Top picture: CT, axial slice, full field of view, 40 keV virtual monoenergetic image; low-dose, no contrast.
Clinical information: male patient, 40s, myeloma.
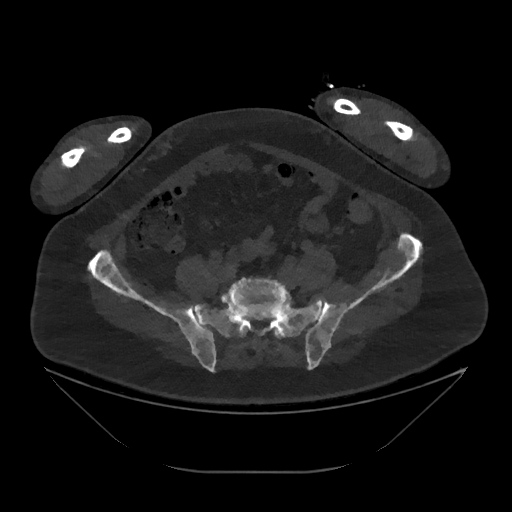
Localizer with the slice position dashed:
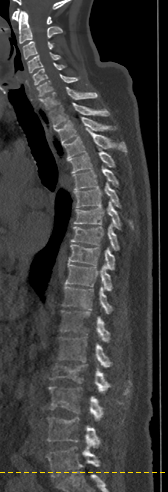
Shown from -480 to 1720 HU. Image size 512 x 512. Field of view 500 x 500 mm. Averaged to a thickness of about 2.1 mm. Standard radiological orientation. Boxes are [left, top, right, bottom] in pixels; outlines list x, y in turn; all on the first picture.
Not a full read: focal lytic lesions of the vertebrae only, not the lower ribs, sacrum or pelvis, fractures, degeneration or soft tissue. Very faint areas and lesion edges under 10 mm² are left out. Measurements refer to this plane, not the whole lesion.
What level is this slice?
The slice passes through L5.
The vertebra's cross-section is at [223, 278, 286, 335].
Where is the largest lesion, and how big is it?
No lytic lesion is recorded on this cut.